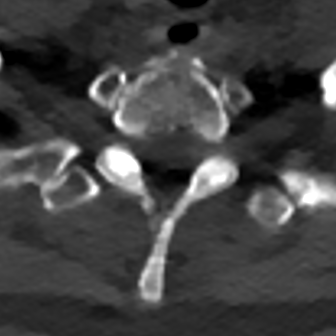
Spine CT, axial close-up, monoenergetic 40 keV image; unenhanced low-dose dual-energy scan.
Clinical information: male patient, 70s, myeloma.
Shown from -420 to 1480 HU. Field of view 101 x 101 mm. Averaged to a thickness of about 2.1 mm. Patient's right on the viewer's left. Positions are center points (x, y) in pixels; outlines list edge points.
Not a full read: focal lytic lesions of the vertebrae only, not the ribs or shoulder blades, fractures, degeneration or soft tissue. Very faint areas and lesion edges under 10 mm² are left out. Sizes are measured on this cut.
Thoracic spine.
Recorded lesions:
| Finding | Size | Location |
|---|---|---|
| focal lytic lesion | 10 by 5 mm | outline (194, 84) (205, 89) (215, 102) (214, 109) (201, 109) (199, 101) (187, 95) |